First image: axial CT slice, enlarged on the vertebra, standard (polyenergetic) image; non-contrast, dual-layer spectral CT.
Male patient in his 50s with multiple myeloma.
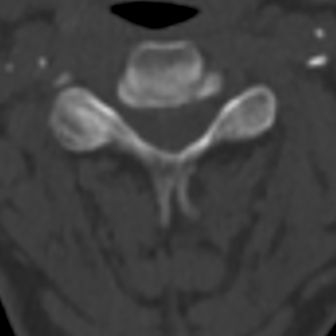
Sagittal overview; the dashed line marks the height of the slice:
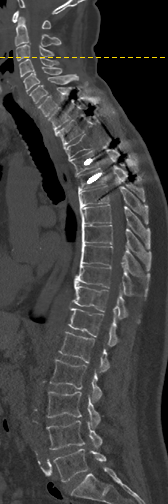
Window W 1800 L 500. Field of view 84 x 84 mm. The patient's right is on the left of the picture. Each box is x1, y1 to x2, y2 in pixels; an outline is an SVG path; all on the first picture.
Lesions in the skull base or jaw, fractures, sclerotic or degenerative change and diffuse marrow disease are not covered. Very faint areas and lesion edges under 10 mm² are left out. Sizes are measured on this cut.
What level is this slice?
The slice cuts parts of C3 and C4.
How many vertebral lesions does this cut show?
No lytic lesion is recorded on this cut.